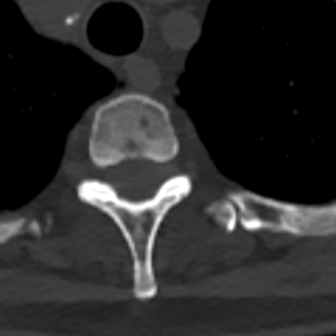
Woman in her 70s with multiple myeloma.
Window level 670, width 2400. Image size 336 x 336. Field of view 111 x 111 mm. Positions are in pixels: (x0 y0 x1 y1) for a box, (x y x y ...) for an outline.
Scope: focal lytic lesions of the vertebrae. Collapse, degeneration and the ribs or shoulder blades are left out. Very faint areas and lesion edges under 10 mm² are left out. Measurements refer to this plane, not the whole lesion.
Spine CT, axial close-up, virtual monoenergetic reconstruction at 40 keV; low-dose technique without contrast.
Thoracic spine.
The vertebra's cross-section is at (78 92 190 297).
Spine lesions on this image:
| Finding | Size | Location |
|---|---|---|
| osteolytic lesion | 7 x 2 mm | (143 213 150 234) |